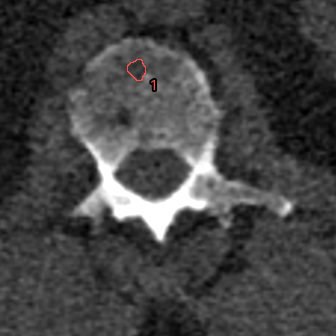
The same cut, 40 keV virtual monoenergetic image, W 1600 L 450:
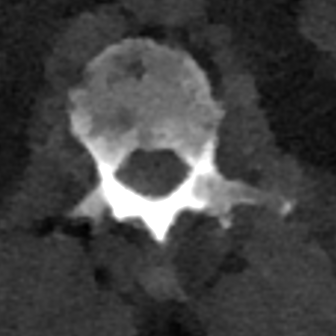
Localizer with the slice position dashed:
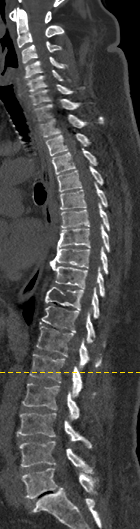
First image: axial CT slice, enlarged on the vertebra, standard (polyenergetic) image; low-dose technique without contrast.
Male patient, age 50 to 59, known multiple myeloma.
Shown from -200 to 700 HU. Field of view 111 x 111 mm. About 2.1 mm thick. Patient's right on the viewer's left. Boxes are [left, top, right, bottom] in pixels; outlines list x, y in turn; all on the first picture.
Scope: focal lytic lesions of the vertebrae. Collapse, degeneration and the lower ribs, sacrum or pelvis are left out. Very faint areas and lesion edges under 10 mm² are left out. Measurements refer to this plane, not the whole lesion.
Level: L1.
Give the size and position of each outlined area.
1. 6 mm lytic lesion, at [128, 60, 144, 79].